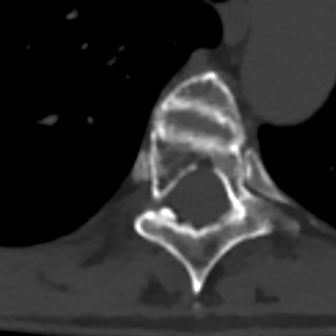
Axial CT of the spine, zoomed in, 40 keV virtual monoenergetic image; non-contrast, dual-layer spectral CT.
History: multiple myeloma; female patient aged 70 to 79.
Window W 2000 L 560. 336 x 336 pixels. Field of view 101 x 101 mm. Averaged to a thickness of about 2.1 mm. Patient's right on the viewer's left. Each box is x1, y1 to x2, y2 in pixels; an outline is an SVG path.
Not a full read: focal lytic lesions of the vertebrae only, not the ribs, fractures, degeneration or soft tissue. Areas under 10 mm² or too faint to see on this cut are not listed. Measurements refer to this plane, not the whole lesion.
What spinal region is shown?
Thoracic spine.
The slice cuts parts of T4 and T5.
T5 lies at x1=134 y1=121 x2=271 y2=292.
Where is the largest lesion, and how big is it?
1.4 x 0.7 cm focal osteolytic lesion, outline M168 154H193L196 160L181 167L166 185L160 188L159 180L166 178L170 171L165 163Z.
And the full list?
1.0 x 0.4 cm focal osteolytic lesion, at x1=181 y1=82 x2=212 y2=98.
1.4 x 0.7 cm focal osteolytic lesion, outline M168 154H193L196 160L181 167L166 185L160 188L159 180L166 178L170 171L165 163Z.